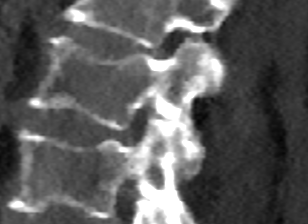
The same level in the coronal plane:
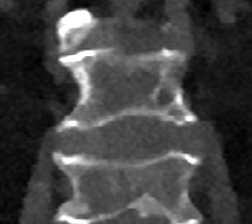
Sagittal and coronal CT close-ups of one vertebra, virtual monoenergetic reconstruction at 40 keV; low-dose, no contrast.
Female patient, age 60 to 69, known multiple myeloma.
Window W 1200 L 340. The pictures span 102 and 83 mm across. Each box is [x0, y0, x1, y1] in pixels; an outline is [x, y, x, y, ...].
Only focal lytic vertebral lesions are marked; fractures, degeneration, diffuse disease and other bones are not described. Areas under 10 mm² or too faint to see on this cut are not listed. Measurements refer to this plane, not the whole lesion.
The pictures show the thoracic and lumbar spine.
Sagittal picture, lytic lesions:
13 mm lytic lesion, outline [94, 169, 107, 176, 98, 181, 92, 196, 84, 199, 74, 197, 73, 194, 80, 187, 91, 181, 88, 175].
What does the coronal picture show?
5 mm lytic lesion, at [158, 91, 170, 104].